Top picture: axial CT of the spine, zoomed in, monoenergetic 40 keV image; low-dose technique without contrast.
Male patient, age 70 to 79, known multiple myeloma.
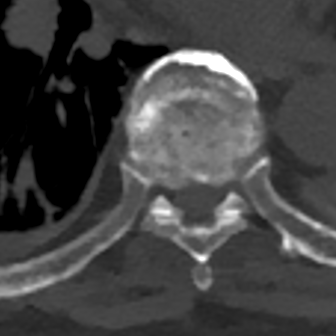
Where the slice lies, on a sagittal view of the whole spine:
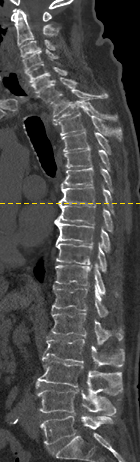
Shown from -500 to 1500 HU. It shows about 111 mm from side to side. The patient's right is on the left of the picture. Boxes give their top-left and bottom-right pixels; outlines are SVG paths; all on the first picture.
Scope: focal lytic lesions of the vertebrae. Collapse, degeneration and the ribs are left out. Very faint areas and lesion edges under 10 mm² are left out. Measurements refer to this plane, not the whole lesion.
The slice cuts parts of T6, T7 and T8.
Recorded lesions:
No focal lytic lesion is marked on this image.